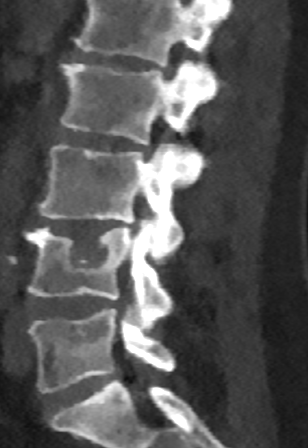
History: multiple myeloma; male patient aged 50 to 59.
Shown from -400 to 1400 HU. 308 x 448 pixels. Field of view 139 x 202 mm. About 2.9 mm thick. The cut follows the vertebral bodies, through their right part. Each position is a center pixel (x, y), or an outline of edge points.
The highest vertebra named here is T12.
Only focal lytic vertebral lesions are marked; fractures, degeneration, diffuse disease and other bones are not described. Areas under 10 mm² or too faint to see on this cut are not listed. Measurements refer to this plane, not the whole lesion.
Sagittal reconstruction of a spine CT, 40 keV virtual monoenergetic image; low-dose technique without contrast.
The image shows T12 to L5.
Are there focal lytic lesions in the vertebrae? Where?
14 x 6 mm osteolytic lesion, at center (50, 362).
Summary: one osteolytic lesion.